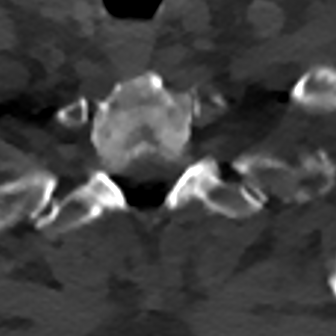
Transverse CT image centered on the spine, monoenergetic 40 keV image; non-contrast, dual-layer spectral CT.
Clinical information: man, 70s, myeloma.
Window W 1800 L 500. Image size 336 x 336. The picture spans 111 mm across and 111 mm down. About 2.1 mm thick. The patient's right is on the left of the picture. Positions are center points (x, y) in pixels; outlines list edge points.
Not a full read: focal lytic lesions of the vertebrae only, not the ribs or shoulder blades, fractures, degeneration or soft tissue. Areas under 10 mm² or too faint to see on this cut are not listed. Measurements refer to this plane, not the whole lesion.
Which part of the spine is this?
The slice lies in the thoracic spine.
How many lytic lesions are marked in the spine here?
One focal osteolytic lesion.
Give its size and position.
- Focal osteolytic lesion, 8 x 4 mm, at center (149, 136).